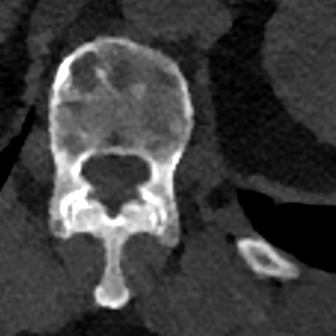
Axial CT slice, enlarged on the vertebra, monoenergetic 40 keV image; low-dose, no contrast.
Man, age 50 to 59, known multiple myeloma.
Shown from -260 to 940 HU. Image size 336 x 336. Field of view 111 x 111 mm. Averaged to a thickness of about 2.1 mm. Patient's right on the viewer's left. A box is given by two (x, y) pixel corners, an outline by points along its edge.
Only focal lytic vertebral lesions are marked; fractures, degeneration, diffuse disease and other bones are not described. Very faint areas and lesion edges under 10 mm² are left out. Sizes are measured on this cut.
Region: thoracic and lumbar spine.
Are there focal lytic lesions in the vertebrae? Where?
Focal lytic lesion, 8 mm, at (63, 134)-(83, 154). 14 mm focal lytic lesion, in 2 parts (size of the first), (69, 52)-(100, 92) and (108, 60)-(129, 91).
In all, two focal lytic lesions on this image. The largest measures 14 mm.